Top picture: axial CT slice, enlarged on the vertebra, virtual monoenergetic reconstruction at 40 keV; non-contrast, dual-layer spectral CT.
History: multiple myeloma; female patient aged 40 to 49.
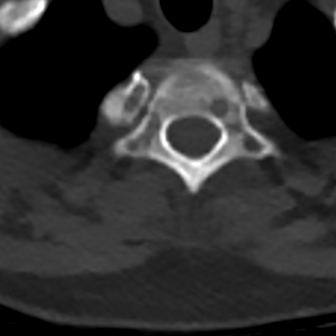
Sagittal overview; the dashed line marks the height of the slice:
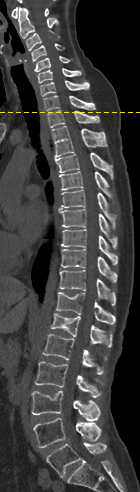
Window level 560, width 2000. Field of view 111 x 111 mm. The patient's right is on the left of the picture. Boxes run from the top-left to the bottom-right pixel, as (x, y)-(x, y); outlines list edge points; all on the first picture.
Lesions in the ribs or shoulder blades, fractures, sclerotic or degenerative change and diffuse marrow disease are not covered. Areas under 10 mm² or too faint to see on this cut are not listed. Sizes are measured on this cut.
The slice passes through T2.
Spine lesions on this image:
[{"label": "lytic lesion", "size": "6 x 6 mm", "location": "(210, 100)-(227, 117)"}]